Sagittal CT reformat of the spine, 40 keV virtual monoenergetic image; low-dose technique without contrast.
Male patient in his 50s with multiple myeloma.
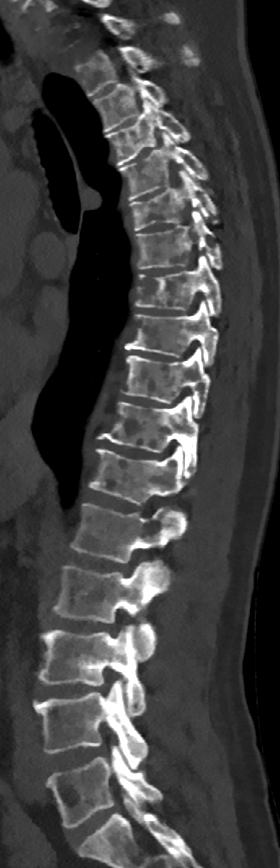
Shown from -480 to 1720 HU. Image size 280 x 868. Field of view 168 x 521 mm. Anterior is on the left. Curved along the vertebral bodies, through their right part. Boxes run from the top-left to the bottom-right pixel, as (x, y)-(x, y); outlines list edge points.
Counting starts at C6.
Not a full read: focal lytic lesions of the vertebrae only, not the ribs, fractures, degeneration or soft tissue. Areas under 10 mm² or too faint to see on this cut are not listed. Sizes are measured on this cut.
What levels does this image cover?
Levels shown: C6 to L5.
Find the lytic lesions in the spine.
Partly shown focal lytic lesion, in 3 parts, outline (32, 0) (38, 0) (46, 12) (58, 5) (68, 9) (88, 19) (90, 26) (102, 35) (101, 49) (95, 55) (88, 56) (85, 62) (78, 58) (73, 60) (75, 74) (83, 76) (80, 80) (51, 69) (26, 42) (30, 32) (23, 30) (25, 27) (20, 20) (35, 3), (89, 71)-(101, 90) and (79, 84)-(85, 92).
8 mm focal lytic lesion, at (102, 99)-(110, 110).
6 mm focal lytic lesion, in 2 parts (size of the first), (135, 138)-(144, 143) and (119, 132)-(124, 137).
8 mm focal lytic lesion, at (135, 160)-(146, 172).
12 mm focal lytic lesion, at (145, 213)-(164, 222).
6 mm focal lytic lesion, at (152, 251)-(160, 256).
11 mm focal lytic lesion, at (171, 253)-(188, 263).
14 mm focal lytic lesion, in 3 parts (size of the first), (138, 276)-(157, 299), (166, 279)-(174, 295) and (167, 299)-(173, 306).
5 mm focal lytic lesion, at (179, 276)-(186, 282).
16 mm focal lytic lesion, at (143, 325)-(161, 348).
7 mm focal lytic lesion, in 2 parts (size of the first), (148, 380)-(155, 390) and (141, 371)-(147, 379).
6 mm focal lytic lesion, at (161, 365)-(169, 372).
14 mm focal lytic lesion, at (122, 412)-(139, 435).
5 mm focal lytic lesion, at (136, 439)-(142, 444).
5 mm focal lytic lesion, at (149, 440)-(156, 447).
8 mm focal lytic lesion, at (158, 427)-(169, 438).
17 mm focal lytic lesion, in 2 parts (size of the first), (105, 478)-(130, 490) and (121, 471)-(131, 479).
7 mm focal lytic lesion, at (118, 460)-(127, 468).
12 mm focal lytic lesion, at (143, 520)-(160, 535).
12 mm focal lytic lesion, in 2 parts (size of the first), (87, 586)-(105, 596) and (70, 585)-(82, 604).
20 mm focal lytic lesion, at (57, 777)-(79, 808).